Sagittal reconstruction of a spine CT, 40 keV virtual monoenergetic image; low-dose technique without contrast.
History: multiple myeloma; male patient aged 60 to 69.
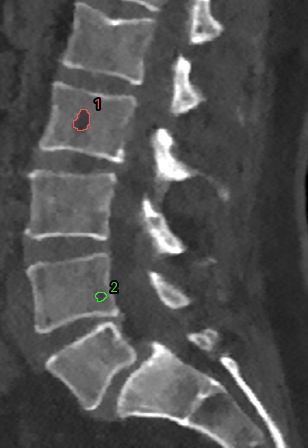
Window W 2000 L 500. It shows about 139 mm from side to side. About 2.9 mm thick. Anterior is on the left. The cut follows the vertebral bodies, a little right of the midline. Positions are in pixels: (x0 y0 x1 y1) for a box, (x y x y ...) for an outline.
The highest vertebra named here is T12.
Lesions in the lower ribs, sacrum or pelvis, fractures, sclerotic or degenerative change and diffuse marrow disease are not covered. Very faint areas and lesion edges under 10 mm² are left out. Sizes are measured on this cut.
The image shows T12 to L5.
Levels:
T12: (123 0 220 42)
L1: (63 4 199 113)
L2: (39 83 188 182)
L3: (24 171 179 253)
L4: (26 253 187 331)
L5: (46 323 136 409)
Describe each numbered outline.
1. Lytic lesion, 0.9 x 0.6 cm, at (74 110 88 129).
2. 0.4 x 0.3 cm lytic lesion, at (96 293 105 300).